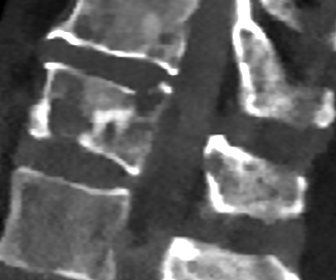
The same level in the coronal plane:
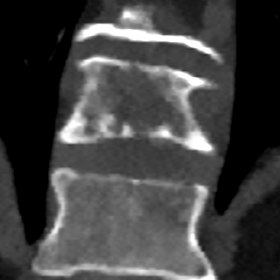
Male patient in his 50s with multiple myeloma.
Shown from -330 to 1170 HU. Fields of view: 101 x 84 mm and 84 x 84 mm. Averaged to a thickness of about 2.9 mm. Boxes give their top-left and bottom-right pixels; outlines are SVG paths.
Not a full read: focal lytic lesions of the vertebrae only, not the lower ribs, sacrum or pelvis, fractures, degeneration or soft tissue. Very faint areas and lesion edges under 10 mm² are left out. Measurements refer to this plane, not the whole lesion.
Sagittal and coronal CT close-ups of one vertebra, virtual monoenergetic reconstruction at 40 keV; low-dose technique without contrast.
Region: thoracic and lumbar spine.
Centered on T12. Neighbors in view: T10, T11 and L1.
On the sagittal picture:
Partly shown lytic lesion, at x1=147 y1=0 x2=167 y2=14. 5 x 3 mm lytic lesion, at x1=158 y1=33 x2=173 y2=44. 20 x 13 mm lytic lesion, at x1=48 y1=73 x2=92 y2=137. 11 x 8 mm lytic lesion, in 3 parts (size of the first), x1=126 y1=89 x2=162 y2=116, x1=123 y1=123 x2=150 y2=140 and x1=106 y1=123 x2=115 y2=140. 8 x 3 mm lytic lesion, in 2 parts (size of the first), x1=91 y1=249 x2=107 y2=274 and x1=90 y1=225 x2=104 y2=240.
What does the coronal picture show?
8 x 4 mm lytic lesion, at x1=156 y1=20 x2=180 y2=35. 31 x 19 mm lytic lesion, outline M105 66H115L126 73L137 68L161 85L170 84L168 89L160 85L157 92L166 101L177 103L184 117V131L181 134L173 132L167 123L135 131L127 121L115 128L117 121L110 109L120 98L109 89L97 87L106 82L102 70Z.
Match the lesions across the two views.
The lesion at x1=48 y1=73 x2=92 y2=137 (sagittal) is the one at x1=97 y1=66 x2=184 y2=134 (coronal): 13 mm front to back, 26 mm side to side, 20 mm tall.